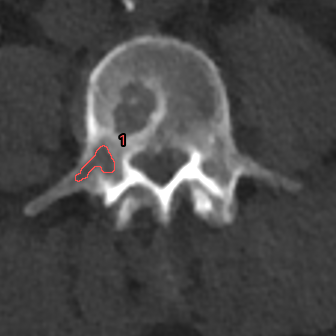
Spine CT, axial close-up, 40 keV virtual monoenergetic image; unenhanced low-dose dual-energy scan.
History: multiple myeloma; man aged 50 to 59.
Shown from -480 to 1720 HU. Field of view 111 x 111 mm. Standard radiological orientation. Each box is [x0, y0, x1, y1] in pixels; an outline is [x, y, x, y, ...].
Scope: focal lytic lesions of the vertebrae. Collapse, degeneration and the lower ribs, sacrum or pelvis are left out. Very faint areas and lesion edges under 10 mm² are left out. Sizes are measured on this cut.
Region: lumbar spine.
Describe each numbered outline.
1. 14 x 8 mm osteolytic lesion, outline [103, 146, 113, 162, 113, 169, 104, 171, 100, 165, 94, 165, 86, 176, 76, 179, 76, 176].